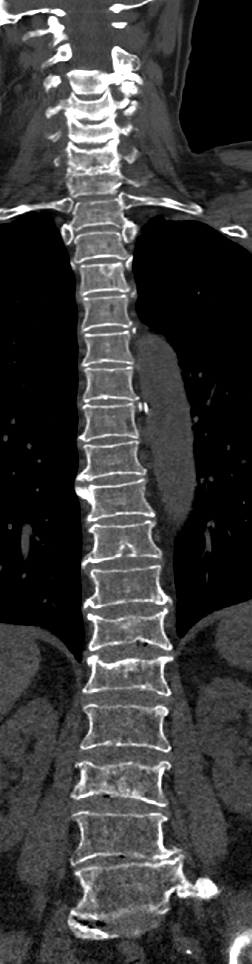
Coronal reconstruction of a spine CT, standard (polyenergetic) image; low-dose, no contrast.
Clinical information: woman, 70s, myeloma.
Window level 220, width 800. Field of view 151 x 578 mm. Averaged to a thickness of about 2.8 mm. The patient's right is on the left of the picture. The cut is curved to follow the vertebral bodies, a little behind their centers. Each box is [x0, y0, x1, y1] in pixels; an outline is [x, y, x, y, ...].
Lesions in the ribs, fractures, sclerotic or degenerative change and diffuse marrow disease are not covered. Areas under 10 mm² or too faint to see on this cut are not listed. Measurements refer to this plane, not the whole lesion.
The image shows C1 to L5.
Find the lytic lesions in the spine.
0.8 x 0.3 cm focal lytic lesion, at [91, 382, 95, 395].
0.8 x 0.4 cm focal lytic lesion, at [126, 418, 133, 430].
0.7 x 0.5 cm focal lytic lesion, at [88, 768, 98, 777].
0.5 x 0.3 cm focal lytic lesion, at [144, 792, 151, 797].
0.8 x 0.6 cm focal lytic lesion, at [96, 890, 107, 900].